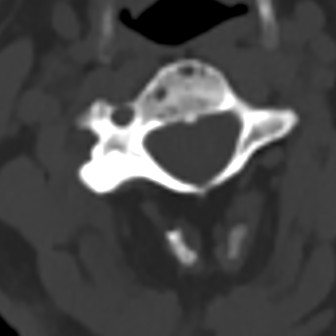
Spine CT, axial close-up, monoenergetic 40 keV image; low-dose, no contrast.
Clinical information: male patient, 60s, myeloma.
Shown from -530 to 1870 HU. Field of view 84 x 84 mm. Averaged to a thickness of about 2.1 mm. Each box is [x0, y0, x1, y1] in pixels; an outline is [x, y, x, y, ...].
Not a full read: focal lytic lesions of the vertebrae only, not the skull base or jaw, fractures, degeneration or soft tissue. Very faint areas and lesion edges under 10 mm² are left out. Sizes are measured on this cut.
Cervical spine.
The vertebra's cross-section is at [80, 59, 297, 191].
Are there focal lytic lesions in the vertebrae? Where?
No focal lytic lesion is marked on this image.